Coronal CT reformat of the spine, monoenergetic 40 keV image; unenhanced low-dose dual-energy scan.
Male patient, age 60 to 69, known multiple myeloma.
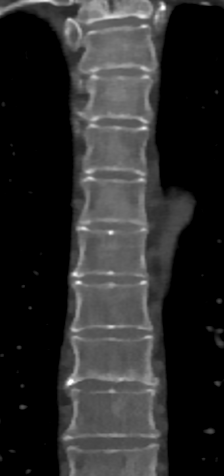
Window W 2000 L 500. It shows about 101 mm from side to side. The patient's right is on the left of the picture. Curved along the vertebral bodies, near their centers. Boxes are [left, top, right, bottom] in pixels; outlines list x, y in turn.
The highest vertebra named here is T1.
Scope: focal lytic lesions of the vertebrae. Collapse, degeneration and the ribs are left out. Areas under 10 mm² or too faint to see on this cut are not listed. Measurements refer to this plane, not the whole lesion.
The image shows T1 to T10.
Levels:
T1: [76, 0, 152, 24]; T2: [78, 25, 156, 72]; T3: [81, 75, 152, 122]; T4: [82, 124, 148, 174]; T5: [80, 177, 146, 223]; T6: [72, 228, 146, 276]; T7: [71, 281, 152, 331]; T8: [67, 335, 156, 384]; T9: [64, 388, 158, 438]; T10: [67, 444, 157, 475]
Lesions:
| Finding | Size | Location |
|---|---|---|
| lytic lesion | 0.7 x 0.4 cm | [76, 455, 85, 468] |